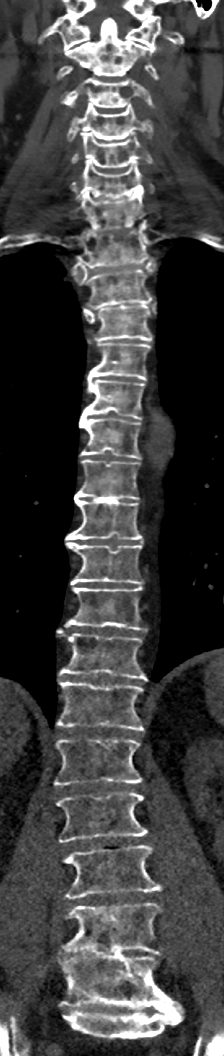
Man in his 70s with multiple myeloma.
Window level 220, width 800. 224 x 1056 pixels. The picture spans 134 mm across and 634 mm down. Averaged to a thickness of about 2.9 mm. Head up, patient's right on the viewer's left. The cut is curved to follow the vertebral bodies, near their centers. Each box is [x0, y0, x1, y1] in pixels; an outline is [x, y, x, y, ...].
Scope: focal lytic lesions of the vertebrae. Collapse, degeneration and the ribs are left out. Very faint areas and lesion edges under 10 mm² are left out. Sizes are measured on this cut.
Coronal reconstruction of a spine CT, standard (polyenergetic) image; unenhanced low-dose dual-energy scan.
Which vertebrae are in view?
Levels shown: C1 to L5.
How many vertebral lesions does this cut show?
25 osteolytic lesions.
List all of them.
5 x 4 mm osteolytic lesion, in 3 parts (size of the first), [100, 55, 108, 61], [115, 57, 120, 63] and [106, 44, 111, 50].
11 x 5 mm osteolytic lesion, at [85, 84, 102, 92].
8 x 7 mm osteolytic lesion, at [119, 86, 131, 97].
8 x 5 mm osteolytic lesion, at [92, 117, 105, 125].
6 x 5 mm osteolytic lesion, at [116, 117, 124, 124].
12 x 9 mm osteolytic lesion, in 3 parts (size of the first), [109, 147, 128, 161], [96, 148, 104, 164] and [129, 143, 134, 150].
4 x 3 mm osteolytic lesion, at [89, 172, 95, 176].
5 x 3 mm osteolytic lesion, at [95, 207, 100, 214].
6 x 3 mm osteolytic lesion, at [100, 219, 105, 227].
12 x 6 mm osteolytic lesion, at [87, 238, 97, 257].
14 x 7 mm osteolytic lesion, in 2 parts (size of the first), [117, 236, 139, 247] and [103, 236, 108, 244].
9 x 6 mm osteolytic lesion, at [109, 347, 118, 360].
11 x 4 mm osteolytic lesion, at [137, 354, 143, 372].
8 x 5 mm osteolytic lesion, at [126, 402, 135, 412].
16 x 7 mm osteolytic lesion, at [121, 428, 133, 453].
5 x 3 mm osteolytic lesion, at [123, 485, 130, 490].
6 x 5 mm osteolytic lesion, in 2 parts (size of the first), [102, 522, 110, 530] and [97, 506, 102, 512].
7 x 4 mm osteolytic lesion, at [90, 595, 96, 606].
17 x 11 mm osteolytic lesion, at [115, 594, 133, 621].
12 x 6 mm osteolytic lesion, at [77, 638, 96, 648].
5 x 3 mm osteolytic lesion, at [110, 820, 117, 824].
9 x 5 mm osteolytic lesion, at [84, 922, 92, 935].
10 x 8 mm osteolytic lesion, at [97, 931, 110, 946].
4 x 4 mm osteolytic lesion, at [68, 996, 74, 1002].
12 x 9 mm osteolytic lesion, at [120, 981, 136, 999].